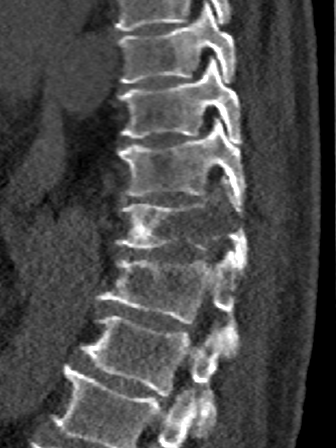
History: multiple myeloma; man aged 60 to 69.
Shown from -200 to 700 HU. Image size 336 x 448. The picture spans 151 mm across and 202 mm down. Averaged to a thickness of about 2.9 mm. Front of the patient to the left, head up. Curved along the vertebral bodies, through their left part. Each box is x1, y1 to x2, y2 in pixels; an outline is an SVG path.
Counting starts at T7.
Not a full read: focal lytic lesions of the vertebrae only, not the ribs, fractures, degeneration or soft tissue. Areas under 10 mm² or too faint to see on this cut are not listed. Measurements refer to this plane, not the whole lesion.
Spine CT, sagittal reformat, conventional reconstruction; low-dose, no contrast.
Vertebrae in view: T7 to L2.
Levels:
T7: x1=116 y1=0 x2=231 y2=30; T8: x1=119 y1=3 x2=235 y2=84; T9: x1=119 y1=58 x2=241 y2=143; T10: x1=118 y1=118 x2=246 y2=202; T11: x1=117 y1=179 x2=246 y2=271; T12: x1=97 y1=251 x2=239 y2=356; L1: x1=81 y1=316 x2=222 y2=435; L2: x1=54 y1=365 x2=198 y2=447
Lesions:
- 1.0 x 0.7 cm osteolytic lesion, at x1=160 y1=52 x2=174 y2=70.
- 0.5 x 0.3 cm osteolytic lesion, at x1=144 y1=112 x2=151 y2=121.
- 1.5 x 0.9 cm osteolytic lesion, at x1=151 y1=155 x2=170 y2=186.
- 2.4 x 1.5 cm osteolytic lesion, at x1=156 y1=209 x2=204 y2=242.
- 1.4 x 1.2 cm osteolytic lesion, at x1=125 y1=267 x2=152 y2=295.
- 1.2 x 0.9 cm osteolytic lesion, at x1=105 y1=405 x2=125 y2=424.